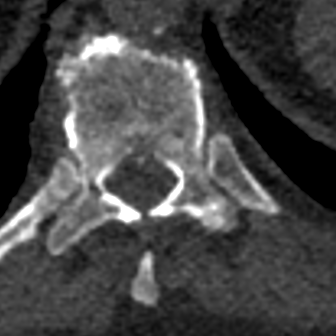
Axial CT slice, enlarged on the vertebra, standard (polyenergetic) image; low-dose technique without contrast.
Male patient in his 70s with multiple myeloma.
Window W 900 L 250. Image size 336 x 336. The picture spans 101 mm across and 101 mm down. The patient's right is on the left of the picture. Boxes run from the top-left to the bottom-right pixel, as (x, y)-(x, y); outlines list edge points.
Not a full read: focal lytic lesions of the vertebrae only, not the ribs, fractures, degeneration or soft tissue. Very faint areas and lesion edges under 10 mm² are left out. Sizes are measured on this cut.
Thoracic spine.
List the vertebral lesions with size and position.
Focal lytic lesion, 6 x 5 mm, at (106, 102)-(121, 120).
Summary: one focal lytic lesion.